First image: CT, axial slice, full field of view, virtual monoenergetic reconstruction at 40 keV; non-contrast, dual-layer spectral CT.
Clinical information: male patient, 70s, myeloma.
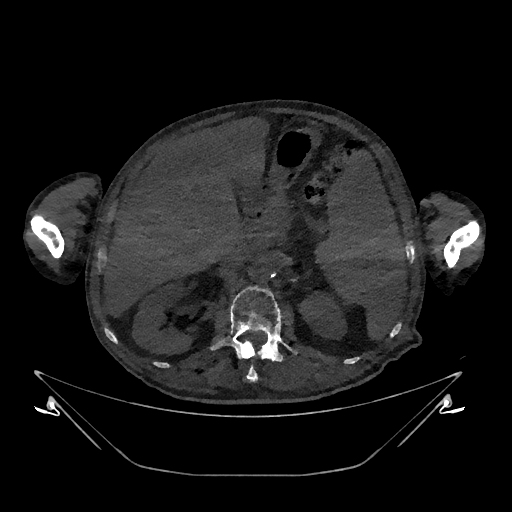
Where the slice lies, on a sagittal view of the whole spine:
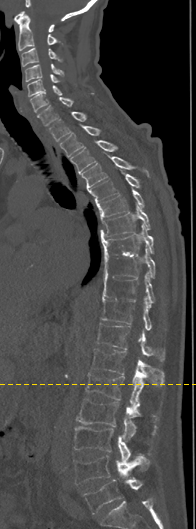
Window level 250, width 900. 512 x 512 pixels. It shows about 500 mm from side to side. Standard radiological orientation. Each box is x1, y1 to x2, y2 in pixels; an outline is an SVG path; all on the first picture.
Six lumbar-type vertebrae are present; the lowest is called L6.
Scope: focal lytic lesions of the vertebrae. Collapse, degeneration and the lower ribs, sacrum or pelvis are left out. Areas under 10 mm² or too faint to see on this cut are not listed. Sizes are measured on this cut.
Levels in the slice: L1 and L2.
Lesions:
14 x 8 mm osteolytic lesion, at x1=235 y1=313 x2=248 y2=321. Osteolytic lesion, 9 x 6 mm, at x1=257 y1=292 x2=265 y2=297. Osteolytic lesion, 16 x 10 mm, at x1=263 y1=314 x2=277 y2=326. 5 x 3 mm osteolytic lesion, at x1=267 y1=296 x2=271 y2=298.
Summary: four osteolytic lesions.